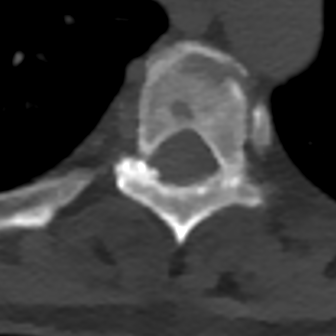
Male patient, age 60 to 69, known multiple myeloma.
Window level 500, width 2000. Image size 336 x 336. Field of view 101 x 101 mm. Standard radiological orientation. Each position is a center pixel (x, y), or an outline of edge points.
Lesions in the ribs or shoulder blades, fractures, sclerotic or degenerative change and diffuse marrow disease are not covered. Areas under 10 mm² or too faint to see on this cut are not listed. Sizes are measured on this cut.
Transverse CT image centered on the spine, 40 keV virtual monoenergetic image; low-dose technique without contrast.
The slice lies in the thoracic spine.
This is T4.
Findings:
0.7 x 0.5 cm focal lytic lesion, at center (182, 108).
Total: one focal lytic lesion.